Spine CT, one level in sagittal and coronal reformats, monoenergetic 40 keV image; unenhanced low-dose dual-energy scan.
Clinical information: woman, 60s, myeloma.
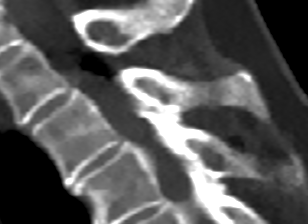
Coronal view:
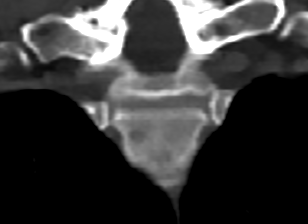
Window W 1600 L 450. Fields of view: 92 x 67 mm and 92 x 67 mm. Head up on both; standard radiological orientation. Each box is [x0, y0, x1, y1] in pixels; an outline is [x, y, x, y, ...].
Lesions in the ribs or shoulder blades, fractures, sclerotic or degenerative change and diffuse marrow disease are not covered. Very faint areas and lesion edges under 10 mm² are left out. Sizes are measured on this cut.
Cervical and thoracic spine.
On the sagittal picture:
| Label | Size on this cut | Position |
|---|---|---|
| focal osteolytic lesion | 5 mm | [22, 58, 38, 70] |
| focal osteolytic lesion | 5 mm | [48, 126, 62, 141] |
| focal osteolytic lesion | 5 mm | [209, 156, 224, 169] |
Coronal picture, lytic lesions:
| Label | Size on this cut | Position |
|---|---|---|
| focal osteolytic lesion | 6 mm | [131, 128, 146, 143] |
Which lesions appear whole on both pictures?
The lesion at [48, 126, 62, 141] (sagittal) is the one at [131, 128, 146, 143] (coronal).